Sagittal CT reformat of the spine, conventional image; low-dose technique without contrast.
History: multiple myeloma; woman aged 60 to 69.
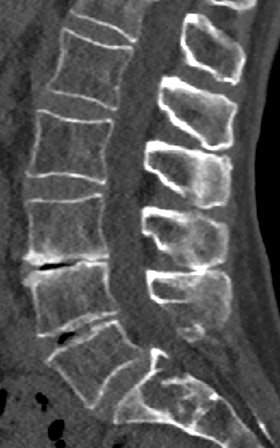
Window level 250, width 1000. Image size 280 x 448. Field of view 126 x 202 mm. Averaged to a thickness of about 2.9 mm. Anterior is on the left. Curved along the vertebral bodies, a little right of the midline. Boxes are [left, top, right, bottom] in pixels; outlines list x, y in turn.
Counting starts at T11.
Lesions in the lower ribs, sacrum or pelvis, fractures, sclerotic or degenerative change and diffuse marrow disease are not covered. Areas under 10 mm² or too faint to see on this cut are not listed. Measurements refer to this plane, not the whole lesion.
Levels shown: T11 to L5.
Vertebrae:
T11: [207, 0, 256, 11]
T12: [70, 0, 245, 84]
L1: [46, 29, 236, 150]
L2: [27, 110, 232, 207]
L3: [25, 193, 228, 268]
L4: [25, 262, 232, 336]
L5: [46, 321, 138, 408]
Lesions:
Focal lytic lesion, partly visible, at [90, 0, 102, 12].
Focal lytic lesion, 8 by 7 mm, at [81, 73, 98, 89].
Focal lytic lesion, 9 by 7 mm, at [36, 155, 52, 170].
Focal lytic lesion, 17 by 11 mm, at [42, 126, 69, 156].
Focal lytic lesion, 12 by 7 mm, at [166, 161, 189, 184].
Focal lytic lesion, 21 by 7 mm, at [84, 199, 99, 245].
Focal lytic lesion, 11 by 8 mm, at [89, 286, 108, 307].
Focal lytic lesion, 6 by 4 mm, at [83, 348, 93, 358].